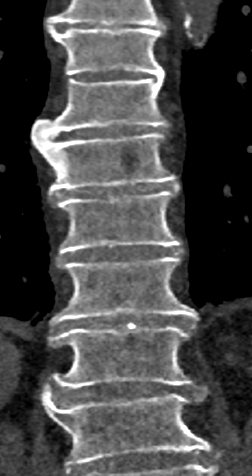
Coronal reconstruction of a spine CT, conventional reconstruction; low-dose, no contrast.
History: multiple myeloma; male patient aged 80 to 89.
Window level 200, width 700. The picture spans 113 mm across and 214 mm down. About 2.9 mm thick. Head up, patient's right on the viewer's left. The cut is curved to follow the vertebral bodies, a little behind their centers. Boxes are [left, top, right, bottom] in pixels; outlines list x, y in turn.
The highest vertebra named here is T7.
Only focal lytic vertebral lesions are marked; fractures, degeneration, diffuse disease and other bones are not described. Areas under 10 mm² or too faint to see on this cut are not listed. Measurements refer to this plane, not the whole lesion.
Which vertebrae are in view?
Levels shown: T7 to L3.
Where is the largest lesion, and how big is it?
- Lytic lesion, 13 mm, at [121, 145, 139, 173].